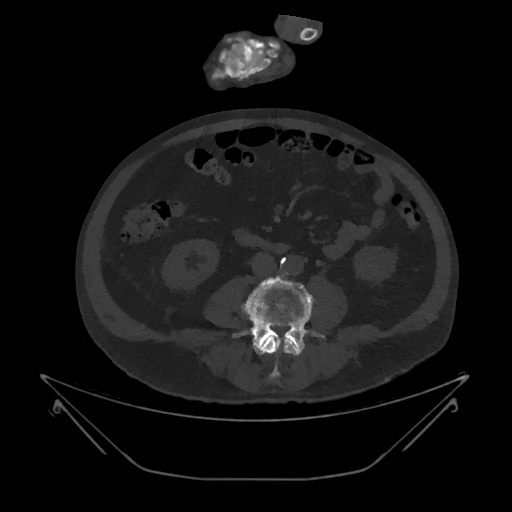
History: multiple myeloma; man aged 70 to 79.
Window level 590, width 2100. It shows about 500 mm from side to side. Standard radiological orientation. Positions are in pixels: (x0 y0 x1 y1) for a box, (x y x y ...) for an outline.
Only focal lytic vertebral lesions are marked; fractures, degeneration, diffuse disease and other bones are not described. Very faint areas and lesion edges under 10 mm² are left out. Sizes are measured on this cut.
CT, axial slice, full field of view, monoenergetic 40 keV image; non-contrast, dual-layer spectral CT.
Region: lumbar spine.
Levels in the slice: L3 and L4.
Vertebra: (233 277 324 353).
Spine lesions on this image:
No lytic lesion is recorded on this cut.